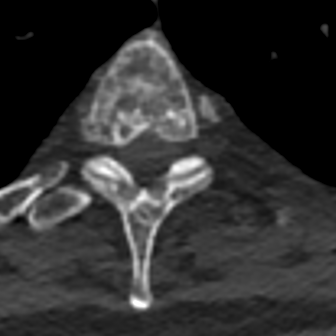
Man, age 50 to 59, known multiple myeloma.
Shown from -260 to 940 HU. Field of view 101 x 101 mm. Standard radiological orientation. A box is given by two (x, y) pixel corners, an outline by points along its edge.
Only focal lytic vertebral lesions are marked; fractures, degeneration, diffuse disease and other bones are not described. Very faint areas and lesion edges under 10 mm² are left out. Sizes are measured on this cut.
Spine CT, axial close-up, conventional reconstruction; non-contrast, dual-layer spectral CT.
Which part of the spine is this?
Thoracic spine.
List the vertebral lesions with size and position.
12 mm lytic lesion, in 4 parts (size of the first), outline (162, 73) (166, 73) (172, 80) (177, 80) (178, 93) (184, 97) (183, 108) (177, 108) (164, 95) (166, 85) (160, 78), (121, 57)-(149, 75), (111, 96)-(136, 120) and (143, 103)-(155, 115).